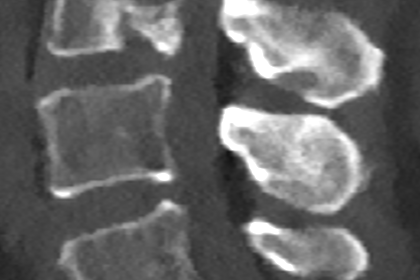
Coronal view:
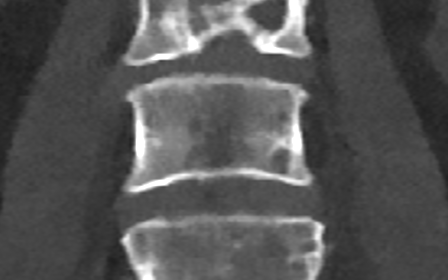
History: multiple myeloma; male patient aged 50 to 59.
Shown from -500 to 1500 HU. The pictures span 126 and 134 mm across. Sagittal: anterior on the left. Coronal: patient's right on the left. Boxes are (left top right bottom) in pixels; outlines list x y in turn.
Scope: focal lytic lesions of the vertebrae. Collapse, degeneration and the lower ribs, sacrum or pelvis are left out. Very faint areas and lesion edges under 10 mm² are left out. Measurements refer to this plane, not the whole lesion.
Two enlarged CT reformats of a vertebra, sagittal then coronal, 40 keV virtual monoenergetic image; non-contrast, dual-layer spectral CT.
Lumbar spine.
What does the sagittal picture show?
Focal osteolytic lesion, 6 x 4 mm, at (61 26 77 46). 9 x 5 mm focal osteolytic lesion, seen as 2 separate areas, of which the first was measured, (119 13 140 41) and (136 0 170 5). 16 x 8 mm focal osteolytic lesion, at (133 119 164 170).
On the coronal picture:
Focal osteolytic lesion, partly visible, seen as 3 separate areas, (249 0 285 29), outline (188 0 225 0 214 5 205 3 201 6 200 13 207 26 197 32 192 30 188 21) and (218 32 244 43). 18 x 13 mm focal osteolytic lesion, at (201 109 245 167). Focal osteolytic lesion, 7 x 4 mm, at (273 150 286 172).
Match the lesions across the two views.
The lesion at (133 119 164 170) (sagittal) is the one at (201 109 245 167) (coronal): 9 mm front to back, 13 mm side to side, 18 mm tall.